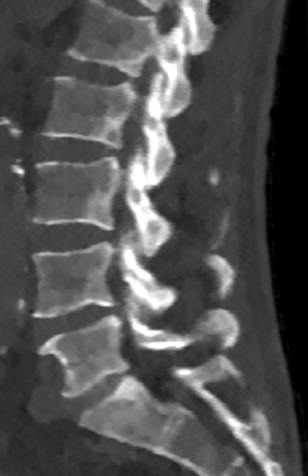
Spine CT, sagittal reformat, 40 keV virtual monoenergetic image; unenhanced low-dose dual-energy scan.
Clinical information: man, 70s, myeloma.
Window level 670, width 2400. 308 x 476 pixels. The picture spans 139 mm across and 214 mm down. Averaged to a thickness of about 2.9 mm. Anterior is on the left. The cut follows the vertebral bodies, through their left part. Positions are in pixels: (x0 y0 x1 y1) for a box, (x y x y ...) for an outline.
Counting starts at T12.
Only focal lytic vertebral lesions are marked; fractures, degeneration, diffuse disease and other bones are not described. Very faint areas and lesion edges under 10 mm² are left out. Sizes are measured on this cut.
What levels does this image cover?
Levels shown: T12 to L5.
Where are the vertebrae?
T12: (138 0 215 53); L1: (68 0 191 117); L2: (44 72 173 186); L3: (32 149 169 255); L4: (32 233 232 317); L5: (38 303 238 397)
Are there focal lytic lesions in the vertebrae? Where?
- Lytic lesion, 1.1 x 0.7 cm, at (98 32 121 46).